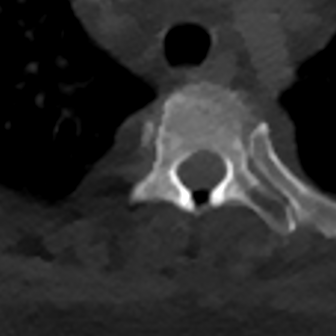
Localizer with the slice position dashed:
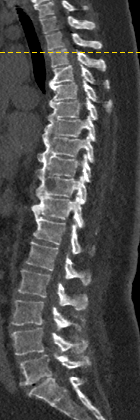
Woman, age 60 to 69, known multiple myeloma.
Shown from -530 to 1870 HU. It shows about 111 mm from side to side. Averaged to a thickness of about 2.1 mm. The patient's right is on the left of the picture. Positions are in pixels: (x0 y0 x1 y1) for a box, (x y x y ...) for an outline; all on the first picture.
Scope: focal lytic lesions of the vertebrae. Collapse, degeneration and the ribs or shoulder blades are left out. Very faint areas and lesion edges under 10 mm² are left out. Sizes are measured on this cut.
Top picture: axial CT of the spine, zoomed in, 40 keV virtual monoenergetic image; low-dose, no contrast.
This is T3.
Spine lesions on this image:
No lytic lesion is recorded on this cut.